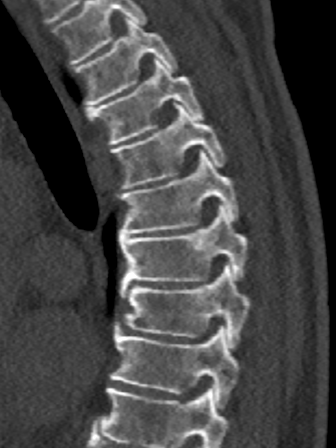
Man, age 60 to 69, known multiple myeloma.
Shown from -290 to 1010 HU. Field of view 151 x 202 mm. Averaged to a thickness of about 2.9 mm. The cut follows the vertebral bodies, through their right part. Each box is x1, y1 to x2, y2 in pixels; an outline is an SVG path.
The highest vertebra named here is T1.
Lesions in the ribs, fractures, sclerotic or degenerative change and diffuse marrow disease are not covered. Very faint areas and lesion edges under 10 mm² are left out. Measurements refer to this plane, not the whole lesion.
Sagittal reconstruction of a spine CT, conventional reconstruction; non-contrast, dual-layer spectral CT.
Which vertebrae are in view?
Vertebrae in view: T1 to T10.
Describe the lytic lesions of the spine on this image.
- Partly shown lytic lesion, at x1=44 y1=0 x2=55 y2=16.
- 10 x 4 mm lytic lesion, at x1=59 y1=29 x2=74 y2=43.
- 4 x 3 mm lytic lesion, at x1=123 y1=125 x2=131 y2=133.
- 8 x 6 mm lytic lesion, at x1=150 y1=109 x2=166 y2=124.
- 9 x 4 mm lytic lesion, at x1=147 y1=157 x2=159 y2=173.
- 10 x 6 mm lytic lesion, at x1=165 y1=186 x2=180 y2=203.
- 11 x 7 mm lytic lesion, at x1=147 y1=295 x2=168 y2=311; attenuation near 90 HU.
- 7 x 4 mm lytic lesion, at x1=180 y1=375 x2=190 y2=388.
- 20 x 11 mm lytic lesion, at x1=128 y1=401 x2=166 y2=426; attenuation near 80 HU.
- 6 x 4 mm lytic lesion, at x1=192 y1=414 x2=205 y2=423.